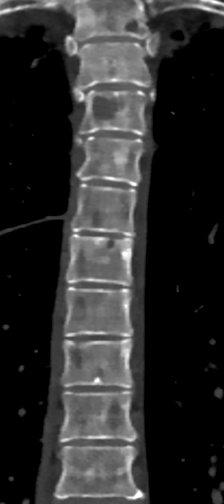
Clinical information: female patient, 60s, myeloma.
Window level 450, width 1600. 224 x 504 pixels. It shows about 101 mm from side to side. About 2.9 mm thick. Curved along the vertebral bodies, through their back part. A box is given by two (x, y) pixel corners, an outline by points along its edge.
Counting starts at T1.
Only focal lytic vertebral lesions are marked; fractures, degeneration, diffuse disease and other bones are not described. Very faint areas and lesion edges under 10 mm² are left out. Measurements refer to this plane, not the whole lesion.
Coronal reconstruction of a spine CT, monoenergetic 40 keV image; non-contrast, dual-layer spectral CT.
The image shows T1 to T10.
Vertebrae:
T1: (73, 0)-(148, 39)
T2: (78, 42)-(150, 87)
T3: (79, 90)-(146, 134)
T4: (77, 137)-(143, 185)
T5: (71, 184)-(135, 234)
T6: (66, 235)-(132, 285)
T7: (64, 287)-(133, 335)
T8: (60, 340)-(132, 386)
T9: (60, 392)-(135, 440)
T10: (54, 447)-(141, 498)
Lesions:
6 by 5 mm lytic lesion, at (125, 20)-(137, 31). Lytic lesion, 13 by 10 mm, outline (96, 96) (103, 97) (107, 100) (119, 101) (120, 103) (111, 117) (97, 118) (95, 116) (92, 106). Lytic lesion, 6 by 3 mm, at (92, 212)-(98, 224). Lytic lesion, 9 by 5 mm, at (71, 349)-(81, 368). Lytic lesion, 5 by 4 mm, at (110, 404)-(120, 413).
Total: five lytic lesions. The largest measures 13 by 10 mm.